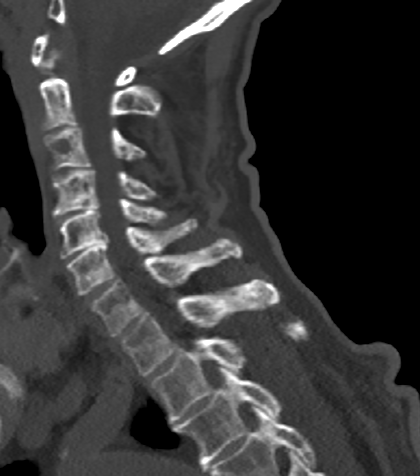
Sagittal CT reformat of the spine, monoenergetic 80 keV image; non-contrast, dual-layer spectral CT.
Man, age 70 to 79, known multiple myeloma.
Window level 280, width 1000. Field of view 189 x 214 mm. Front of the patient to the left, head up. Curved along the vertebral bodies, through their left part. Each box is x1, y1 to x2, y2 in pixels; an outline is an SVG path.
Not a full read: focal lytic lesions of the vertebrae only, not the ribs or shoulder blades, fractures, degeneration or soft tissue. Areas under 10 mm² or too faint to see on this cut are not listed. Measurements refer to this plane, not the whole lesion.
Vertebrae in view: C1 to T5.
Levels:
C1: x1=31 y1=36 x2=135 y2=85
C2: x1=39 y1=78 x2=159 y2=128
C3: x1=45 y1=127 x2=144 y2=168
C4: x1=54 y1=170 x2=154 y2=215
C5: x1=60 y1=199 x2=164 y2=257
C6: x1=67 y1=219 x2=196 y2=294
C7: x1=92 y1=238 x2=241 y2=336
T1: x1=121 y1=280 x2=279 y2=375
T2: x1=152 y1=323 x2=305 y2=420
T3: x1=176 y1=370 x2=281 y2=467
T4: x1=206 y1=409 x2=313 y2=475
T5: x1=288 y1=453 x2=324 y2=475
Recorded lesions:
[{"label": "focal lytic lesion", "size": "0.8 x 0.6 cm", "location": "x1=52 y1=139 x2=68 y2=152"},
{"label": "focal lytic lesion", "size": "1.0 x 0.6 cm", "location": "x1=69 y1=223 x2=81 y2=245"},
{"label": "focal lytic lesion", "size": "1.0 x 0.4 cm", "location": "x1=80 y1=253 x2=96 y2=273"},
{"label": "focal lytic lesion", "size": "0.9 x 0.6 cm", "location": "x1=100 y1=296 x2=118 y2=313"},
{"label": "focal lytic lesion", "size": "0.7 x 0.4 cm", "location": "x1=119 y1=288 x2=129 y2=301"},
{"label": "focal lytic lesion", "size": "1.0 x 0.5 cm", "location": "x1=132 y1=324 x2=148 y2=343"},
{"label": "focal lytic lesion", "size": "1.3 x 0.9 cm", "location": "x1=190 y1=416 x2=218 y2=436"},
{"label": "focal lytic lesion", "size": "partly shown", "location": "x1=219 y1=462 x2=252 y2=475"}]